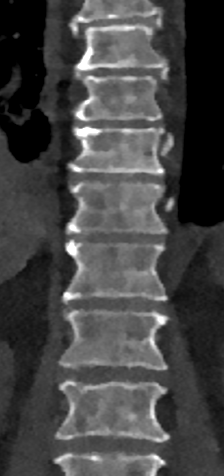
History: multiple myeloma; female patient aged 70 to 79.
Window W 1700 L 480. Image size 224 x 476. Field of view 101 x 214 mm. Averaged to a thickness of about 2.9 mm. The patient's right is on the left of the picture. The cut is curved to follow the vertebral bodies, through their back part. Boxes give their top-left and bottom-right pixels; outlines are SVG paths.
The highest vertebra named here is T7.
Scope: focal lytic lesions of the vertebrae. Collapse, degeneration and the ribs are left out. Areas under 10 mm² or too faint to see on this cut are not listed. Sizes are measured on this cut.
Spine CT, coronal reformat, 40 keV virtual monoenergetic image; low-dose, no contrast.
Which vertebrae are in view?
Levels shown: T7 to L3.
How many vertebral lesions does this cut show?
Seven osteolytic lesions.
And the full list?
- Partly shown osteolytic lesion, at x1=102 y1=0 x2=112 y2=10.
- 1.2 x 1.0 cm osteolytic lesion, at x1=95 y1=33 x2=118 y2=58.
- 0.5 x 0.3 cm osteolytic lesion, at x1=85 y1=108 x2=92 y2=115.
- 0.9 x 0.8 cm osteolytic lesion, at x1=100 y1=85 x2=118 y2=103.
- 1.0 x 0.8 cm osteolytic lesion, at x1=88 y1=193 x2=106 y2=211.
- 1.1 x 0.5 cm osteolytic lesion, at x1=74 y1=410 x2=86 y2=434.
- Partly shown osteolytic lesion, at x1=129 y1=471 x2=143 y2=475.